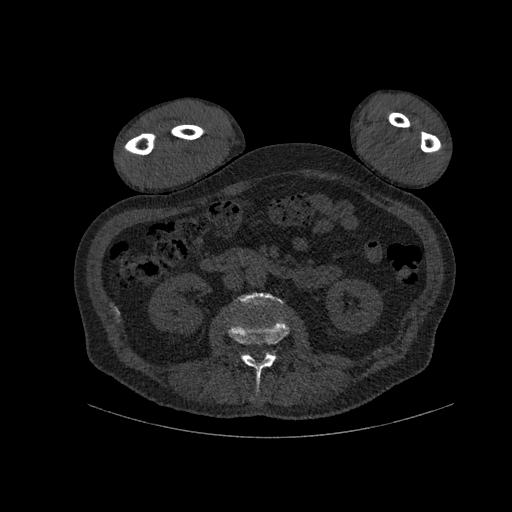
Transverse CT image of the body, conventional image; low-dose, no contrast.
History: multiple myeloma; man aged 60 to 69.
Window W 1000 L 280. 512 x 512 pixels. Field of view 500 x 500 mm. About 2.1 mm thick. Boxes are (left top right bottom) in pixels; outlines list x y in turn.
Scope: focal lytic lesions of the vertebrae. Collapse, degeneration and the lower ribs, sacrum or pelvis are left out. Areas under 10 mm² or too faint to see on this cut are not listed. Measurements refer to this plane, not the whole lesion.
Region: lumbar spine.
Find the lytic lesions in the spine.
No lytic lesion is recorded on this cut.